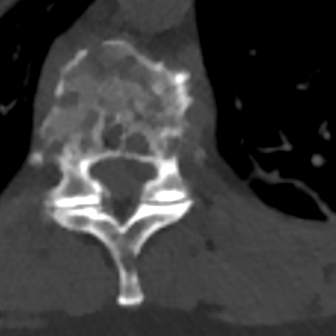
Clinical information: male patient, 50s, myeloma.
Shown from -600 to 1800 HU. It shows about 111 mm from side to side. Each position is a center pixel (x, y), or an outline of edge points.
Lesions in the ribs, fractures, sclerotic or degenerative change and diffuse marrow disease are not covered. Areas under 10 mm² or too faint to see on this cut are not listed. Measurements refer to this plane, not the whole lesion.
Transverse CT image centered on the spine, virtual monoenergetic reconstruction at 40 keV; non-contrast, dual-layer spectral CT.
Thoracic spine.
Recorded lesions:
5 x 3 mm lytic lesion, at center (56, 147). 7 x 5 mm lytic lesion, at center (67, 98). 14 x 5 mm lytic lesion, at center (89, 129). 17 x 10 mm lytic lesion, outline (91, 44) (102, 46) (99, 56) (101, 59) (118, 61) (132, 56) (136, 63) (130, 70) (130, 77) (120, 78) (116, 71) (104, 76) (93, 75) (87, 62). 8 x 6 mm lytic lesion, seen as 2 separate areas, of which the first was measured, center (111, 137) and center (136, 145).
Summary: five lytic lesions. The largest measures 17 x 10 mm.